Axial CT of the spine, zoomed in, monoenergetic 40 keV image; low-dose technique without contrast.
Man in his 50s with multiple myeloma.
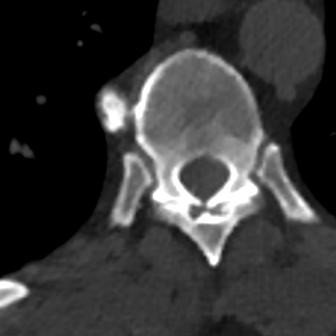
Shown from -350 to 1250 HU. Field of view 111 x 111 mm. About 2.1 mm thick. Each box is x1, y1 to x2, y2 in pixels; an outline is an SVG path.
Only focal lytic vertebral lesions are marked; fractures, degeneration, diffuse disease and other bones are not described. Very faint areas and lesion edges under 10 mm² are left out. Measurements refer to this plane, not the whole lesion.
Thoracic spine.
The slice cuts parts of T9 and T10.
T10 lies at x1=103 y1=49 x2=262 y2=208.
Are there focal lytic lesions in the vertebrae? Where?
No lytic lesion was outlined on this cut.